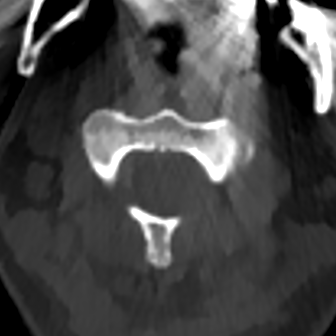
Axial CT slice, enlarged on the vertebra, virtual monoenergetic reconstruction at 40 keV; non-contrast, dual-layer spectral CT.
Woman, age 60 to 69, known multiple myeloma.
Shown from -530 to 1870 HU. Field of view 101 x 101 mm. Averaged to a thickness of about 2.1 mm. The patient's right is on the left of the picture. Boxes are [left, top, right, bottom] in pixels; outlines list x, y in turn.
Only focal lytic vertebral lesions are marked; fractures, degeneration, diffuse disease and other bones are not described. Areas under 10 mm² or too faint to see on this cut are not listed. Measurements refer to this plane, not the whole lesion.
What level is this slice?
Level: C2.
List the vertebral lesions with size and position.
No lytic lesion was outlined on this cut.